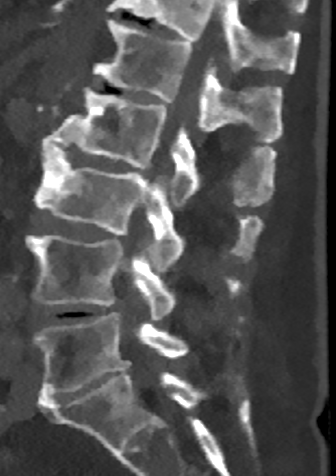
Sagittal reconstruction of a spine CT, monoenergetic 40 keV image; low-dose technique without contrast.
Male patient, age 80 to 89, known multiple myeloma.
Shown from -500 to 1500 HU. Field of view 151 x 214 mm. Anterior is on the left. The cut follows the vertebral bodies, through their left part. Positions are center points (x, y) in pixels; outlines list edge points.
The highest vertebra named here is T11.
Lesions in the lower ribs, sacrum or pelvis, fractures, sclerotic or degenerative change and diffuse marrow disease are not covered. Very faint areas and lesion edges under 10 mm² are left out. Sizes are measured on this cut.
The image shows T11 to L5.
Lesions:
Focal osteolytic lesion, 7 mm, at center (130, 57).
Focal osteolytic lesion, 12 mm, at center (106, 120).
Focal osteolytic lesion, 20 mm, outline (69, 248) (72, 248) (72, 257) (74, 258) (75, 263) (79, 265) (80, 277) (79, 283) (73, 289) (67, 291) (61, 283) (69, 277) (69, 271) (60, 262) (59, 258) (68, 258).
Focal osteolytic lesion, 19 mm, at center (65, 355).